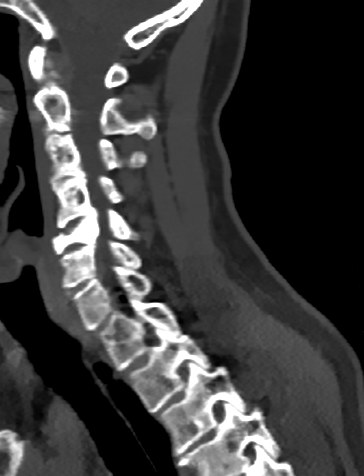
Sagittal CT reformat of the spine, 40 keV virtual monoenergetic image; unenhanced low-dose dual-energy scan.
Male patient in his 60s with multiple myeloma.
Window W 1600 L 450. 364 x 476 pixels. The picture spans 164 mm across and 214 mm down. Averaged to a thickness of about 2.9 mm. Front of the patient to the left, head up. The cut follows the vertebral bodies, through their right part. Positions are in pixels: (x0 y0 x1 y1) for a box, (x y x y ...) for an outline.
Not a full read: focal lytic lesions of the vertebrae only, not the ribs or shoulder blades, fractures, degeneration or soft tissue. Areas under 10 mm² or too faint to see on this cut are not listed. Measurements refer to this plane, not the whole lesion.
Vertebrae in view: C1 to T5.
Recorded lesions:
Focal osteolytic lesion, 4 x 3 mm, at (48 99 56 105). Focal osteolytic lesion, 5 x 3 mm, at (76 192 82 202). 8 x 4 mm focal osteolytic lesion, at (157 375 171 387). Focal osteolytic lesion, 5 x 4 mm, at (187 423 197 433). 6 x 5 mm focal osteolytic lesion, at (226 441 238 451).
Total: five focal osteolytic lesions. The largest measures 8 x 4 mm.